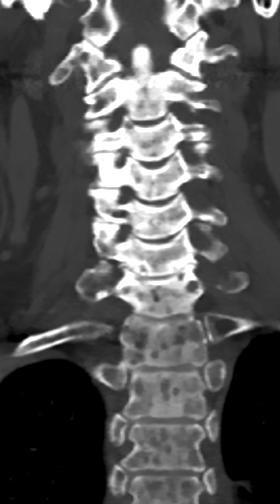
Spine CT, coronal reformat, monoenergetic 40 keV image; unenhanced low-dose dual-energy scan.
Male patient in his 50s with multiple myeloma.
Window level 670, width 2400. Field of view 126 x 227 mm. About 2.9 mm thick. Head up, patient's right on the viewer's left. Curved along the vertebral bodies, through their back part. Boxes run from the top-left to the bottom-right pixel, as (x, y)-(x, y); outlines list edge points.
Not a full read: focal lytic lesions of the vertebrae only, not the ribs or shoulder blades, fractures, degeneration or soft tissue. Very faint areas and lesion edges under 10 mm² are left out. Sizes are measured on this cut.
The image shows C1 to T4.
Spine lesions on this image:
5 by 4 mm focal lytic lesion, at (186, 282)-(197, 291).
6 by 3 mm focal lytic lesion, at (131, 354)-(141, 363).
7 by 4 mm focal lytic lesion, at (135, 334)-(144, 348).
7 by 4 mm focal lytic lesion, in 2 parts (size of the first), (190, 331)-(202, 342) and (175, 336)-(183, 343).
5 by 3 mm focal lytic lesion, at (175, 349)-(181, 359).
8 by 3 mm focal lytic lesion, in 2 parts (size of the first), (161, 381)-(168, 398) and (135, 382)-(143, 390).
16 by 10 mm focal lytic lesion, in 2 parts (size of the first), outline (193, 433) (197, 433) (197, 436) (191, 439) (191, 444) (198, 460) (195, 465) (191, 462) (178, 461) (187, 459) (190, 450) (186, 446) (176, 444) (177, 442) (187, 441) (188, 437) and (148, 437)-(160, 445).
7 by 4 mm focal lytic lesion, in 2 parts (size of the first), (146, 481)-(161, 489) and (182, 482)-(190, 495).